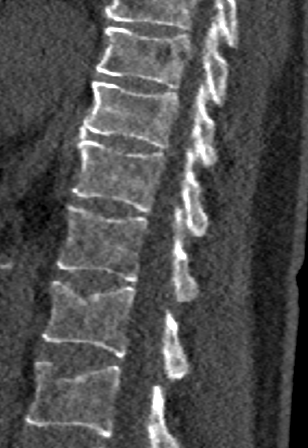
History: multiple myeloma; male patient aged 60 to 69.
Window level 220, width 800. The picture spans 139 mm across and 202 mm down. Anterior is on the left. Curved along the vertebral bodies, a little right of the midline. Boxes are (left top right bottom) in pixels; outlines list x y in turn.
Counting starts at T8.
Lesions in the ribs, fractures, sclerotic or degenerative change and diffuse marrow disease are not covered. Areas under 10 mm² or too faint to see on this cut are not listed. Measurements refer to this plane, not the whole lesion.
Spine CT, sagittal reformat, conventional image; low-dose technique without contrast.
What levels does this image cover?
Levels shown: T8 to L2.
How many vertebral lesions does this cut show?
Seven focal lytic lesions.
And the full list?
- Partly shown focal lytic lesion, at (121 0 152 12).
- 0.8 x 0.7 cm focal lytic lesion, at (106 54 120 70).
- 0.4 x 0.3 cm focal lytic lesion, at (138 40 145 47).
- 0.9 x 0.7 cm focal lytic lesion, at (155 45 170 63).
- 0.5 x 0.4 cm focal lytic lesion, in 2 parts (size of the first), (149 104 159 115) and (131 96 147 103).
- 0.6 x 0.3 cm focal lytic lesion, at (106 341 119 347).
- 0.8 x 0.6 cm focal lytic lesion, at (37 406 50 420).